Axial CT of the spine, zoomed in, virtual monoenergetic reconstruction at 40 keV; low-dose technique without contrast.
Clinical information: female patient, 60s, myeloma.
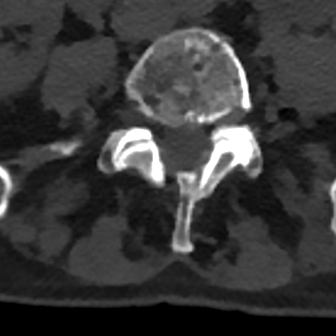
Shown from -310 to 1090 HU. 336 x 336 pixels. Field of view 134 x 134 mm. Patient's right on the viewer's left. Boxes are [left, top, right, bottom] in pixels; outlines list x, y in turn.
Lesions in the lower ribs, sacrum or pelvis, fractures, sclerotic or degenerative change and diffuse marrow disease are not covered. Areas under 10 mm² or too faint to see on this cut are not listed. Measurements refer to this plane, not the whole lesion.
Lumbar spine.
The vertebra's cross-section is at [119, 28, 250, 251].
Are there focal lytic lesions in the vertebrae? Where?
| Label | Size on this cut | Position |
|---|---|---|
| focal lytic lesion | 8 mm | in 4 parts (size of the first), [156, 78, 172, 92], [143, 94, 159, 107], [175, 92, 189, 114] and [190, 91, 198, 101] |